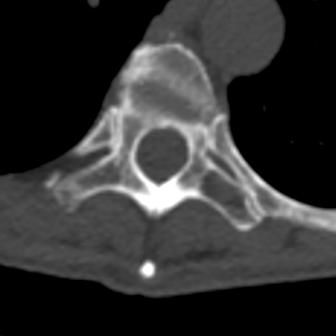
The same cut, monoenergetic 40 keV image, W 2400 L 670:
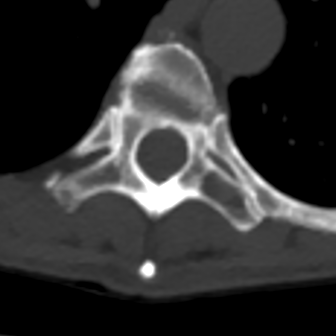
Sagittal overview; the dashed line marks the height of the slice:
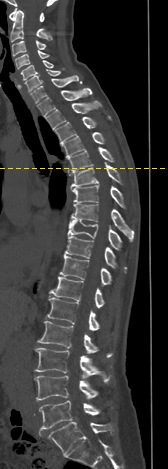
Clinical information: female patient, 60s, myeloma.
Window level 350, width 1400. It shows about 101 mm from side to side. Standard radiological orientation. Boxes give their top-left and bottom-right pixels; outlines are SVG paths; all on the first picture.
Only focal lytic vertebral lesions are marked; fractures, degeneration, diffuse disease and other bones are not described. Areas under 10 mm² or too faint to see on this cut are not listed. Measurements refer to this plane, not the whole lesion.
Top picture: axial CT slice, enlarged on the vertebra, conventional reconstruction; unenhanced low-dose dual-energy scan.
Levels in the slice: T5 and T6.
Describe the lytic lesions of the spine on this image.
No focal lytic lesion is marked on this image.